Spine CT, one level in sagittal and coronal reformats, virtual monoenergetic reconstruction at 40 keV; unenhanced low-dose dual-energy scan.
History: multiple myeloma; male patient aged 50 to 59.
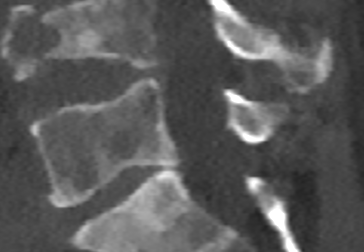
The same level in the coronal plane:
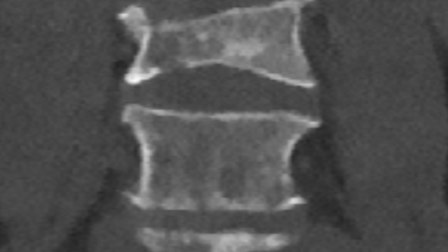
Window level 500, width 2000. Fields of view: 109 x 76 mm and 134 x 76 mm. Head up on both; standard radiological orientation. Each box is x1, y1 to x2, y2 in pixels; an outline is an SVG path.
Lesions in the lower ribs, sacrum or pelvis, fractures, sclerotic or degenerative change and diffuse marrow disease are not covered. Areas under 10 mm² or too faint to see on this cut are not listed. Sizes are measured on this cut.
Region: lumbar spine.
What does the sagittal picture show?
| Finding | Size | Location |
|---|---|---|
| focal osteolytic lesion | 16 by 14 mm | outline M38 11L41 12L39 21L55 28L60 39L56 46L48 48L43 58H16L9 45L12 30L18 26L19 17L34 15Z |
| focal osteolytic lesion | 14 by 9 mm | seen as 2 separate areas, of which the first was measured, outline M115 29L120 33L124 29H142L146 34V57H133L129 52H109L102 46L104 37L111 35Z and outline M126 0H145L149 9L142 16L136 9L127 22L120 15Z |
| focal osteolytic lesion | 9 by 6 mm | outline M82 159L96 174L92 177L89 187L80 189L73 180L82 177L76 171Z |
| focal osteolytic lesion | 12 by 8 mm | outline M118 131H129L140 139L130 158H121L116 154L110 156V150L102 146L103 143L108 144V138Z |
| focal osteolytic lesion | 10 by 4 mm | outline M147 88L155 94L154 120L144 114L141 105V101L148 96L145 91Z |
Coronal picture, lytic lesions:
| Finding | Size | Location |
|---|---|---|
| focal osteolytic lesion | 13 by 11 mm | outline M154 32L163 37L167 36V32L173 33L176 39L174 58L182 64L180 68H169V61L163 66H147L146 47L150 39L155 41Z |
| focal osteolytic lesion | 6 by 4 mm | x1=154 y1=147 x2=170 y2=163 |
| focal osteolytic lesion | 12 by 7 mm | outline M242 161L244 169L238 185L240 194L232 198L226 197L220 186V176L227 167L237 169Z |
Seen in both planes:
The lesion at x1=9 y1=11 x2=60 y2=58 (sagittal) is the one at x1=146 y1=32 x2=182 y2=70 (coronal): 15 mm front to back, 11 mm side to side, 14 mm tall.
The lesion at x1=73 y1=159 x2=96 y2=189 (sagittal) is the one at x1=220 y1=161 x2=244 y2=198 (coronal): 7 mm front to back, 7 mm side to side, 11 mm tall.